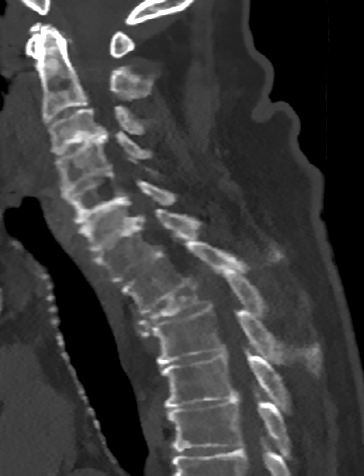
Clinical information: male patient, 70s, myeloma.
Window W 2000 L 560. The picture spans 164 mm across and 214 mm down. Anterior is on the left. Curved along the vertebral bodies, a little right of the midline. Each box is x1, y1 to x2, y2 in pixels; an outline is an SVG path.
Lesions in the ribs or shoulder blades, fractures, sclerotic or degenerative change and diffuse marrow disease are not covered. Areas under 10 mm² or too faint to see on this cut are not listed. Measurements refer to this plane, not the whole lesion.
Sagittal reconstruction of a spine CT, 40 keV virtual monoenergetic image; low-dose technique without contrast.
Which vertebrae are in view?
Vertebrae in view: C1 to T6.
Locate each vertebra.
C1: x1=26 y1=23 x2=133 y2=57; C2: x1=37 y1=24 x2=151 y2=122; C3: x1=48 y1=106 x2=142 y2=154; C4: x1=56 y1=130 x2=151 y2=195; C5: x1=65 y1=172 x2=119 y2=223; C6: x1=78 y1=181 x2=175 y2=251; C7: x1=96 y1=209 x2=198 y2=280; T1: x1=124 y1=239 x2=244 y2=312; T2: x1=139 y1=271 x2=263 y2=335; T3: x1=152 y1=306 x2=316 y2=364; T4: x1=163 y1=353 x2=287 y2=408; T5: x1=168 y1=398 x2=290 y2=454; T6: x1=174 y1=450 x2=290 y2=475
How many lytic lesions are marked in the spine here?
Three focal lytic lesions.
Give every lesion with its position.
10 x 6 mm focal lytic lesion, at x1=48 y1=79 x2=69 y2=91.
9 x 7 mm focal lytic lesion, at x1=67 y1=161 x2=81 y2=180.
17 x 10 mm focal lytic lesion, outline M104 177H108L111 180L114 195L107 200H100L92 207L88 208L82 200L85 194L88 192L96 198L98 196V186L104 182Z.